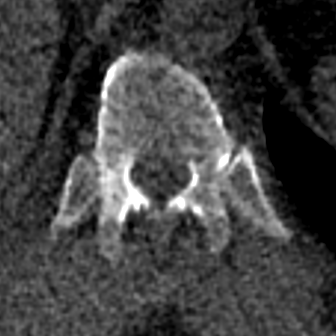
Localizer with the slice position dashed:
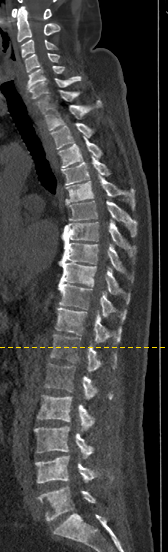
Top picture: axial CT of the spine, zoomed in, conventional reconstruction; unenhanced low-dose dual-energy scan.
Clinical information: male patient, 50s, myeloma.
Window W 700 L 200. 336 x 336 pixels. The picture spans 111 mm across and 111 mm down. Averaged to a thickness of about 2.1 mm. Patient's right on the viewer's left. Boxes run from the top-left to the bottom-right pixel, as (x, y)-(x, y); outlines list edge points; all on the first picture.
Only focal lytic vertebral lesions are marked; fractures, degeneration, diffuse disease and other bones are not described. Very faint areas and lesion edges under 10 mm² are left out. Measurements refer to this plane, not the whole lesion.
The slice passes through T12.
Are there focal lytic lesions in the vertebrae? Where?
No lytic lesion is recorded on this cut.